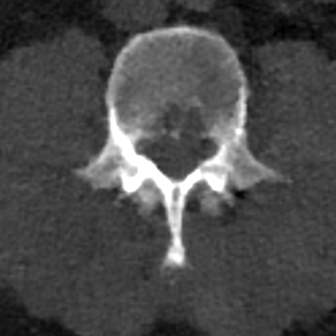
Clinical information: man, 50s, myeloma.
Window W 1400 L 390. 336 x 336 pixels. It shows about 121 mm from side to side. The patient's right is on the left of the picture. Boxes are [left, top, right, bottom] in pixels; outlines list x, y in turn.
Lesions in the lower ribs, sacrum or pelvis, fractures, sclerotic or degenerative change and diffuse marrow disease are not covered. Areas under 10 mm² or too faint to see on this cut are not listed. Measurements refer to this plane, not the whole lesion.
Axial CT slice, enlarged on the vertebra, monoenergetic 40 keV image; unenhanced low-dose dual-energy scan.
Lumbar spine.
The vertebra's cross-section is at [79, 25, 283, 263].
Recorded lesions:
No lytic lesion was outlined on this cut.